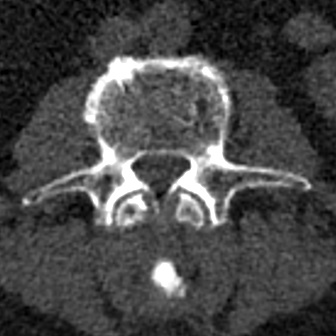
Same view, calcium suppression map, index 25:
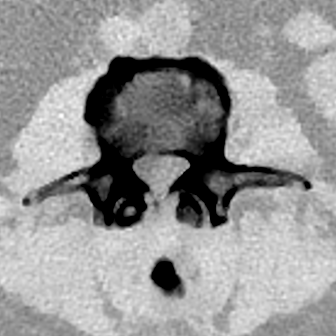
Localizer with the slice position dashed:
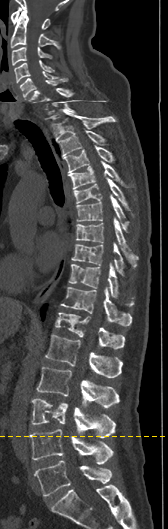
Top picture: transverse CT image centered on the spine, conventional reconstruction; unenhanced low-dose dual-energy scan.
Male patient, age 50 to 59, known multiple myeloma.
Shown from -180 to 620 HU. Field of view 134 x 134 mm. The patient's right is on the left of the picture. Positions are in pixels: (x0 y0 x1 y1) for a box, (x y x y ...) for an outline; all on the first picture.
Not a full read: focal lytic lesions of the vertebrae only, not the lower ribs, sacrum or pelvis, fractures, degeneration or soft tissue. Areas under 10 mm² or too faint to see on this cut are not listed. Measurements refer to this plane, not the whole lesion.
The slice cuts parts of L3 and L4.
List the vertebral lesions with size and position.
6 by 5 mm focal lytic lesion, at (196 99 207 114).
Total: one focal lytic lesion.